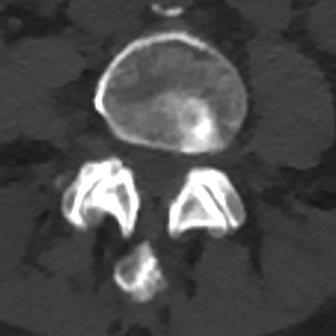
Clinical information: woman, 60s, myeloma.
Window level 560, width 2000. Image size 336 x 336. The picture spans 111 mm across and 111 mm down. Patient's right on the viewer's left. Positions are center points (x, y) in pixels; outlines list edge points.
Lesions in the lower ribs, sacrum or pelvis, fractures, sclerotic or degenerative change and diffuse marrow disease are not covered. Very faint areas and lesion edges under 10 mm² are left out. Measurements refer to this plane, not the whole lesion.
Transverse CT image centered on the spine, virtual monoenergetic reconstruction at 40 keV; low-dose, no contrast.
The slice lies in the lumbar spine.
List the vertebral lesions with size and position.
1.4 x 1.0 cm focal osteolytic lesion, outline (141, 58) (145, 59) (145, 70) (153, 78) (163, 80) (162, 89) (146, 98) (136, 98) (132, 91) (140, 79) (137, 65).
0.6 x 0.3 cm focal osteolytic lesion, at center (199, 54).